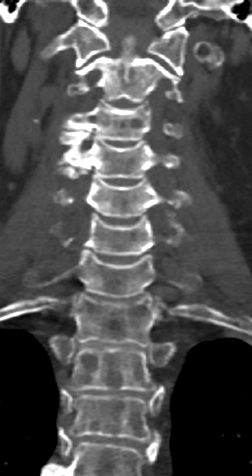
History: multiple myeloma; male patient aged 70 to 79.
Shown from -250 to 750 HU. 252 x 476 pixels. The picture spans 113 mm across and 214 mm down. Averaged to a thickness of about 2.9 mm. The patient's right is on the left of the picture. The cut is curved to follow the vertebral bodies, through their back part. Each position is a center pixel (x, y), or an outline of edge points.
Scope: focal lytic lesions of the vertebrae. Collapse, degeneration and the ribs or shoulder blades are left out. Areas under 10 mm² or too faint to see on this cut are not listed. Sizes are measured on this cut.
Spine CT, coronal reformat, standard (polyenergetic) image; low-dose, no contrast.
Levels shown: C1 to T4.
Spine lesions on this image:
[{"label": "osteolytic lesion", "size": "5 x 3 mm", "location": "center (135, 123)"},
{"label": "osteolytic lesion", "size": "14 x 10 mm", "location": "center (113, 282)", "density": "attenuation near 100 HU"},
{"label": "osteolytic lesion", "size": "13 x 8 mm", "location": "center (89, 368)", "density": "attenuation near 60 HU"},
{"label": "osteolytic lesion", "size": "9 x 7 mm", "location": "center (113, 378)", "density": "attenuation near 70 HU"},
{"label": "osteolytic lesion", "size": "8 x 4 mm", "location": "center (137, 370)"},
{"label": "osteolytic lesion", "size": "5 x 4 mm", "location": "center (94, 425)"},
{"label": "osteolytic lesion", "size": "7 x 5 mm", "location": "center (116, 406)"},
{"label": "osteolytic lesion", "size": "12 x 6 mm", "location": "center (136, 424)", "density": "attenuation near 70 HU"},
{"label": "osteolytic lesion", "size": "4 x 3 mm", "location": "center (80, 469)"},
{"label": "osteolytic lesion", "size": "partly shown", "location": "center (105, 462)", "density": "attenuation near 60 HU"}]